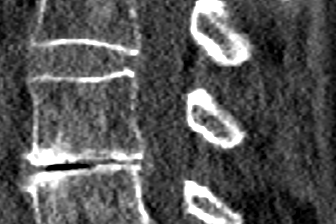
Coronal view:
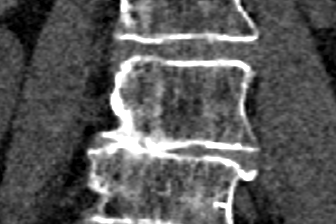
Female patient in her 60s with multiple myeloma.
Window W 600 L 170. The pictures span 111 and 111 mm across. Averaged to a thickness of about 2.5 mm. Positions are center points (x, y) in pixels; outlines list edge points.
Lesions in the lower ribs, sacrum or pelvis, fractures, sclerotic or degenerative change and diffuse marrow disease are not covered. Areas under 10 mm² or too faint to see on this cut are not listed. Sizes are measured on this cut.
Sagittal and coronal CT close-ups of one vertebra, conventional image; low-dose technique without contrast.
The pictures show the lumbar spine.
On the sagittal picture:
6 mm focal lytic lesion, at center (55, 101). Focal lytic lesion, 19 mm, at center (118, 114).
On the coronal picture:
Focal lytic lesion, 6 mm, at center (243, 28). 19 mm focal lytic lesion, at center (181, 103). Focal lytic lesion, 7 mm, at center (112, 209).
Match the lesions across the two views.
The lesion at center (118, 114) (sagittal) is the one at center (181, 103) (coronal).